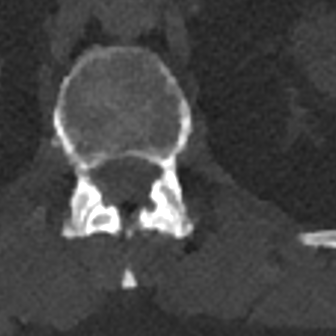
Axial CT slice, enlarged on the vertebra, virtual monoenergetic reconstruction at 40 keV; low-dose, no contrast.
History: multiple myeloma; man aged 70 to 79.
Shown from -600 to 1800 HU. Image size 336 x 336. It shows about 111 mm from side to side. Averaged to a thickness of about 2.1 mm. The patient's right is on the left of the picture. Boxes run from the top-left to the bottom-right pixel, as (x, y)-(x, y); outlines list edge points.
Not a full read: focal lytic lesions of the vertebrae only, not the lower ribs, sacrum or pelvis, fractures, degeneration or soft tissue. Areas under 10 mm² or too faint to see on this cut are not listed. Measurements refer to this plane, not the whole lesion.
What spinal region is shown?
Thoracic and lumbar spine.
The slice cuts parts of T12 and L1.
L1 lies at (52, 47)-(192, 238).
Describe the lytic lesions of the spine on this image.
No lytic lesion is recorded on this cut.